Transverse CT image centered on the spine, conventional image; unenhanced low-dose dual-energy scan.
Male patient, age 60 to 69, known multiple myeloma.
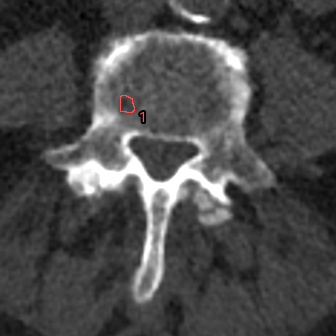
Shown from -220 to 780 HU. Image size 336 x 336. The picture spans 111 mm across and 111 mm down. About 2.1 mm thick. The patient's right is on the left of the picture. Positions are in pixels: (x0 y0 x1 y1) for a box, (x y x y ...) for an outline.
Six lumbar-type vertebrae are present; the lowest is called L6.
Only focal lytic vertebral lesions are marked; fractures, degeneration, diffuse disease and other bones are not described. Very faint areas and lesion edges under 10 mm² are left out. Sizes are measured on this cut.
The slice lies in the lumbar spine.
Vertebra: (43 32 273 302).
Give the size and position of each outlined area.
1. 6 x 4 mm osteolytic lesion, at (121 96 133 111).